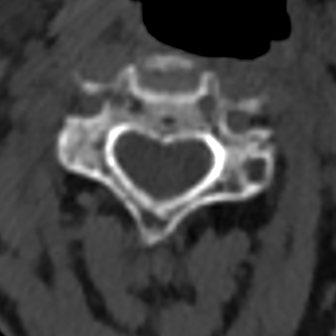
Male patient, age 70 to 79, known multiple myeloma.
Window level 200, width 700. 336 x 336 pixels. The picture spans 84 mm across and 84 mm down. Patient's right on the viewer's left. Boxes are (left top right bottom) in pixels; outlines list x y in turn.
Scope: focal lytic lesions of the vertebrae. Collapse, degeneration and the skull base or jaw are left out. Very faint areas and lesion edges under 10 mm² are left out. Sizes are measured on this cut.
Spine CT, axial close-up, monoenergetic 80 keV image; low-dose technique without contrast.
The slice lies in the cervical spine.
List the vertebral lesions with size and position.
5 by 3 mm lytic lesion, at (200 96 210 114).
Total: one lytic lesion.